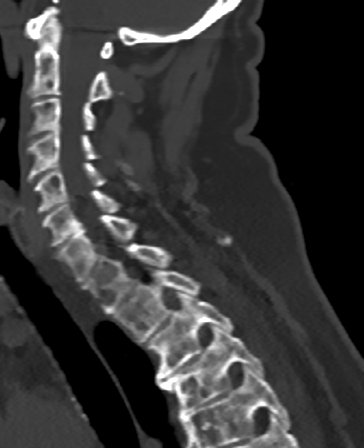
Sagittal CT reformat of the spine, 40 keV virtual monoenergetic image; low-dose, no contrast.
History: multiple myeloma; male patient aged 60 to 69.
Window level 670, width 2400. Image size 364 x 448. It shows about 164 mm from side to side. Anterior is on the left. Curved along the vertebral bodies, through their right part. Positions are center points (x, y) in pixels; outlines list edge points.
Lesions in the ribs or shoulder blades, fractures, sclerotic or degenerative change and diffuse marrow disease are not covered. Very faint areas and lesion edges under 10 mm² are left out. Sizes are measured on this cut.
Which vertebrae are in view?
Levels shown: C1 to T6.
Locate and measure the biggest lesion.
Focal lytic lesion, 15 x 8 mm, at center (204, 428).
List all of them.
- Focal lytic lesion, 6 x 3 mm, at center (46, 65).
- Focal lytic lesion, 6 x 3 mm, at center (46, 106).
- Focal lytic lesion, 5 x 3 mm, at center (54, 181).
- Focal lytic lesion, 5 x 5 mm, at center (58, 222).
- Focal lytic lesion, 9 x 7 mm, at center (106, 296).
- Focal lytic lesion, 6 x 4 mm, at center (141, 326).
- Focal lytic lesion, 12 x 4 mm, at center (177, 354).
- Focal lytic lesion, 13 x 6 mm, at center (190, 391).
- Focal lytic lesion, 4 x 3 mm, at center (203, 393).
- Focal lytic lesion, 15 x 8 mm, at center (204, 428).
- Focal lytic lesion, 8 x 4 mm, at center (230, 425).